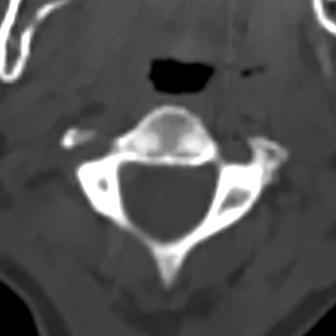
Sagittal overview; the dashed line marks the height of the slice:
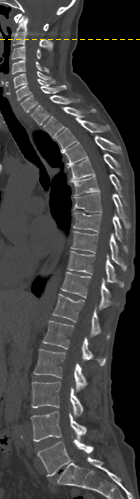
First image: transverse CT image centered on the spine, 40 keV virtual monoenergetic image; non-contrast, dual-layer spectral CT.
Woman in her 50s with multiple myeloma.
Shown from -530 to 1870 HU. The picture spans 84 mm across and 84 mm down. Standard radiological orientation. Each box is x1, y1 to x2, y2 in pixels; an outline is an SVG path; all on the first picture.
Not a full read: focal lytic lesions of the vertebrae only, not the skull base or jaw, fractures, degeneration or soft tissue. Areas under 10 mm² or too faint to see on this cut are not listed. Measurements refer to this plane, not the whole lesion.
Level: C2.
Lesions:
No lytic lesion is recorded on this cut.